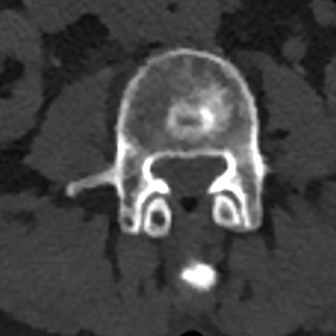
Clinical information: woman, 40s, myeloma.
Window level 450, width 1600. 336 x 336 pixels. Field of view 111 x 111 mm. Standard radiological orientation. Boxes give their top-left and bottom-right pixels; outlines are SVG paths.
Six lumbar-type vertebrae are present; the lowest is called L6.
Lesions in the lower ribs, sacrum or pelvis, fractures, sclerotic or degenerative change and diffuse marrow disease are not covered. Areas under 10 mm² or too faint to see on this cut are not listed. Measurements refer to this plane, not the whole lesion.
Axial CT of the spine, zoomed in, virtual monoenergetic reconstruction at 40 keV; low-dose technique without contrast.
The slice lies in the lumbar spine.
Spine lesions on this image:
Focal osteolytic lesion, 8 by 4 mm, at x1=192 y1=57 x2=205 y2=77.
Summary: one focal osteolytic lesion.